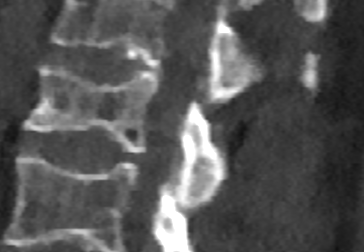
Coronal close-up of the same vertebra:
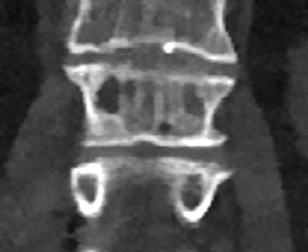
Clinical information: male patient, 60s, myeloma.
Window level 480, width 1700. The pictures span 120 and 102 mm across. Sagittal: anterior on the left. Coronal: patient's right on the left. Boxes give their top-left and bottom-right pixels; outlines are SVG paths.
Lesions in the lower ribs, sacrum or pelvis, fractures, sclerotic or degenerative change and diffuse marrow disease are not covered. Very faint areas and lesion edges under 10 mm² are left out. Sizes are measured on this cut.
Spine CT, one level in sagittal and coronal reformats, monoenergetic 40 keV image; unenhanced low-dose dual-energy scan.
The pictures show the thoracic and lumbar spine.
Centered on L1. Also in view: T11, T12 and L2.
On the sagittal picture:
Focal lytic lesion, partly visible, at x1=78 y1=0 x2=98 y2=31.
Focal lytic lesion, 8 by 5 mm, seen as 2 separate areas, of which the first was measured, x1=99 y1=95 x2=115 y2=119 and x1=57 y1=96 x2=68 y2=108.
Focal lytic lesion, 5 by 4 mm, at x1=125 y1=129 x2=136 y2=140.
Focal lytic lesion, 13 by 6 mm, seen as 2 separate areas, of which the first was measured, x1=22 y1=195 x2=41 y2=234 and x1=87 y1=184 x2=108 y2=206.
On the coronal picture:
- Focal lytic lesion, partly visible, at x1=77 y1=0 x2=120 y2=45.
- Focal lytic lesion, 14 by 10 mm, at x1=97 y1=76 x2=136 y2=112.
- Focal lytic lesion, 5 by 4 mm, at x1=157 y1=121 x2=171 y2=134.
- Focal lytic lesion, 10 by 6 mm, at x1=184 y1=86 x2=204 y2=114.
- Focal lytic lesion, 10 by 6 mm, at x1=181 y1=176 x2=199 y2=205.
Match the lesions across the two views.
The lesion at x1=125 y1=129 x2=136 y2=140 (sagittal) is the one at x1=157 y1=121 x2=171 y2=134 (coronal): 4 mm front to back, 5 mm side to side, 4 mm tall.